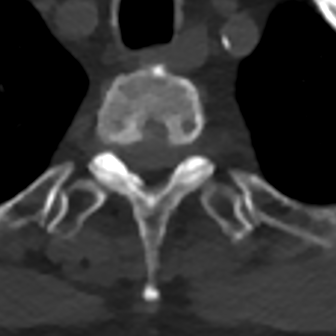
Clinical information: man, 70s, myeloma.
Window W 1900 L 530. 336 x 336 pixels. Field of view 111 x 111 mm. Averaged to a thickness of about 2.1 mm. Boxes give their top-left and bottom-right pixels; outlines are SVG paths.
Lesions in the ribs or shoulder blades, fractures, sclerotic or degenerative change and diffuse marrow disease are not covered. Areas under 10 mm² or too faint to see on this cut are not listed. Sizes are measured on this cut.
Axial CT of the spine, zoomed in, virtual monoenergetic reconstruction at 40 keV; low-dose technique without contrast.
Thoracic spine.
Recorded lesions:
[{"label": "focal lytic lesion", "size": "8 x 5 mm", "location": "x1=145 y1=118 x2=167 y2=137"},
{"label": "focal lytic lesion", "size": "4 x 3 mm", "location": "x1=182 y1=121 x2=194 y2=131"}]